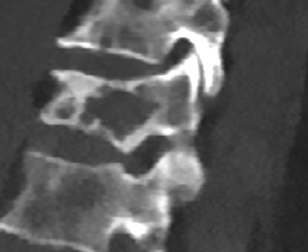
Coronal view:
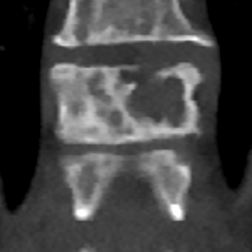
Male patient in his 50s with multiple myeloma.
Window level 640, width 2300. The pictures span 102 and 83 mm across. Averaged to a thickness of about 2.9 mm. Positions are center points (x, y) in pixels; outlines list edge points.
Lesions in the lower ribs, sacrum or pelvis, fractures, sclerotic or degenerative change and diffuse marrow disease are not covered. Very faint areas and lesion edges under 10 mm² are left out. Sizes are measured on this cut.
Sagittal and coronal CT close-ups of one vertebra, 40 keV virtual monoenergetic image; low-dose, no contrast.
The pictures show the thoracic and lumbar spine.
Centered on T12. Also in view: T11 and L1.
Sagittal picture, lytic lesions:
Osteolytic lesion, 4 x 3 mm, at center (105, 42).
Osteolytic lesion, 8 x 4 mm, at center (130, 34).
Osteolytic lesion, partly visible, outline (121, 0) (152, 0) (152, 4) (147, 9) (132, 12).
Osteolytic lesion, 26 x 15 mm, outline (139, 87) (143, 88) (140, 93) (143, 99) (157, 103) (158, 106) (146, 115) (142, 123) (133, 125) (121, 135) (116, 135) (106, 127) (100, 118) (95, 117) (87, 123) (82, 119) (88, 98) (101, 97) (112, 90) (122, 90) (134, 95).
Osteolytic lesion, 17 x 9 mm, outline (89, 174) (95, 174) (96, 179) (104, 187) (94, 190) (92, 203) (62, 204) (58, 202) (55, 196) (61, 192) (63, 187) (80, 184).
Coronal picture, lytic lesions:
- Osteolytic lesion, partly visible, outline (84, 0) (89, 0) (89, 15) (86, 19) (86, 37) (79, 40) (76, 39) (75, 30) (81, 23) (78, 9).
- Osteolytic lesion, 8 x 5 mm, at center (95, 86).
- Osteolytic lesion, 5 x 4 mm, at center (115, 119).
- Osteolytic lesion, 24 x 16 mm, outline (139, 71) (158, 80) (168, 77) (181, 80) (184, 87) (181, 95) (184, 113) (179, 124) (174, 125) (166, 117) (156, 121) (131, 107) (129, 96) (137, 83) (129, 79) (129, 74).
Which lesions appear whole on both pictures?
The lesion at center (120, 111) (sagittal) is the one at center (156, 98) (coronal): 25 mm front to back, 18 mm side to side, 18 mm tall.